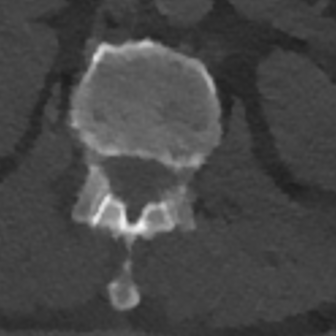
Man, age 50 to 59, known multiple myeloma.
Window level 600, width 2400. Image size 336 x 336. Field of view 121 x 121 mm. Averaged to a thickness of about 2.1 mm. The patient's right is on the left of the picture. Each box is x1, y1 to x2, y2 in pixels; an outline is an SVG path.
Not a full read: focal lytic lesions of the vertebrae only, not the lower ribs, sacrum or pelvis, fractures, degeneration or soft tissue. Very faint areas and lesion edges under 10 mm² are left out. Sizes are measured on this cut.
Spine CT, axial close-up, monoenergetic 40 keV image; low-dose, no contrast.
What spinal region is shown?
Lumbar spine.
The slice cuts parts of L1 and L2.
Vertebra: x1=69 y1=39 x2=220 y2=228.
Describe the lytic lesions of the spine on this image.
No lytic lesion is recorded on this cut.